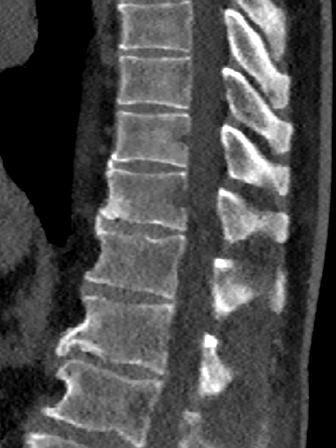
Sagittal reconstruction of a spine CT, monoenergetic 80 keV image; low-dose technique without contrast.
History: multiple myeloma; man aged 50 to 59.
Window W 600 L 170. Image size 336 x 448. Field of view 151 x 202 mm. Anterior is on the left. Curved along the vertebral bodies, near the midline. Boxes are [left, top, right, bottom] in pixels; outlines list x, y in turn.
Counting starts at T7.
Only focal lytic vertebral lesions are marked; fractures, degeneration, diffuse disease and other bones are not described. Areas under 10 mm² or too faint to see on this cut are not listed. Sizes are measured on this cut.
Levels shown: T7 to L3.
Levels:
T7: [236, 0, 285, 56]; T8: [119, 0, 289, 107]; T9: [117, 56, 291, 153]; T10: [112, 113, 289, 194]; T11: [99, 164, 287, 242]; T12: [84, 218, 285, 318]; L1: [56, 296, 229, 395]; L2: [43, 360, 263, 447]; L3: [27, 433, 85, 447]
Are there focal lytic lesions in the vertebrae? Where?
12 x 6 mm osteolytic lesion, at [227, 82, 245, 103].
In all, one osteolytic lesion on this image.